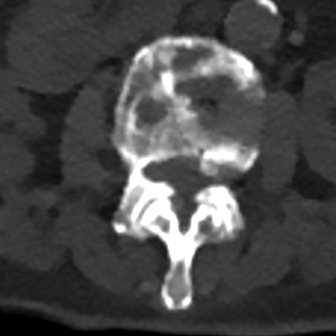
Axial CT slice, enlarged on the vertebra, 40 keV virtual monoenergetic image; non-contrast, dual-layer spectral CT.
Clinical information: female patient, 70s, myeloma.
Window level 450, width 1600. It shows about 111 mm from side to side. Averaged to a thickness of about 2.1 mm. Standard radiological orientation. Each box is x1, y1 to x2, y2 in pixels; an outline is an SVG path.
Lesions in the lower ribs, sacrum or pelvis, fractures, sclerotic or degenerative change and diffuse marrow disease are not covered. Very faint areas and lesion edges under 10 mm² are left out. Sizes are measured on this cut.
The slice lies in the lumbar spine.
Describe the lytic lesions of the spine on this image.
14 x 7 mm lytic lesion, at x1=171 y1=46 x2=211 y2=68.